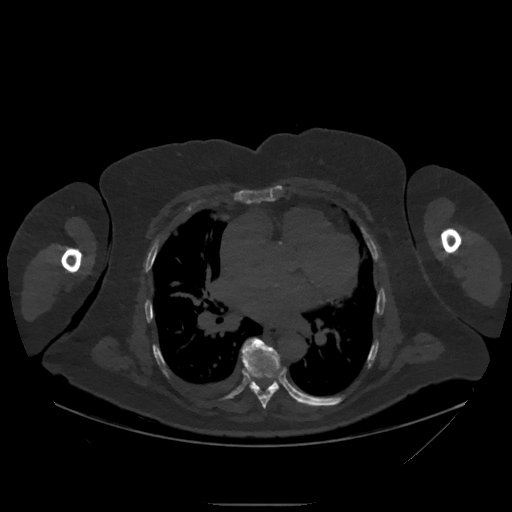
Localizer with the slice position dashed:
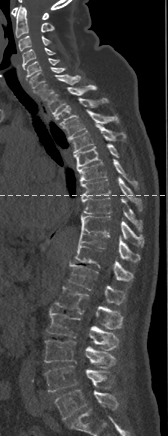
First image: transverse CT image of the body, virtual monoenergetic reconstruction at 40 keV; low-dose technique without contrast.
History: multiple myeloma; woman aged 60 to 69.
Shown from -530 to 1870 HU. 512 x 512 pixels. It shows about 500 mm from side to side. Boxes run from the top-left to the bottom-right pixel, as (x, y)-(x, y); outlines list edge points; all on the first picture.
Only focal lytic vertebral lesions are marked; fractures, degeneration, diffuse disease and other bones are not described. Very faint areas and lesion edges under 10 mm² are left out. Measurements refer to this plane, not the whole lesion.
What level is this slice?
The slice cuts parts of T7 and T8.
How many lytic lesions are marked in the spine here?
No lytic lesion is recorded on this cut.